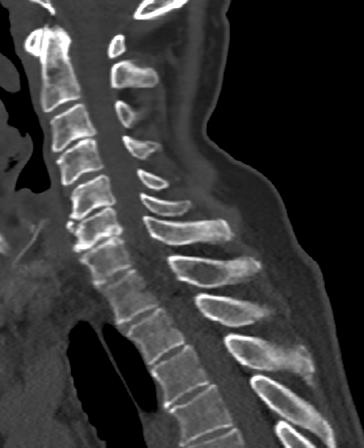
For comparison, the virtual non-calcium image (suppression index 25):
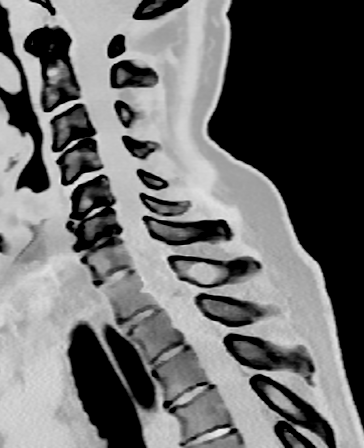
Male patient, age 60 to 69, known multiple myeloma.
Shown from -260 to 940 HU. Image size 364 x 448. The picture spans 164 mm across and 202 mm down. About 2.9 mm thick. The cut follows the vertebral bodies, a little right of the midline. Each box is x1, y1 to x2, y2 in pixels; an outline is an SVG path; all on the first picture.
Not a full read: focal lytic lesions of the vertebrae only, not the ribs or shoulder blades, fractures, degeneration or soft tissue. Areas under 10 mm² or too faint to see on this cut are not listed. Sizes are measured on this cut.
First image: sagittal reconstruction of a spine CT, conventional image; unenhanced low-dose dual-energy scan.
The image shows C1 to T5.
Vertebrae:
C1: x1=25 y1=28 x2=124 y2=58
C2: x1=38 y1=27 x2=157 y2=112
C3: x1=51 y1=100 x2=136 y2=151
C4: x1=57 y1=135 x2=159 y2=185
C5: x1=70 y1=169 x2=168 y2=219
C6: x1=67 y1=194 x2=191 y2=251
C7: x1=80 y1=215 x2=231 y2=286
T1: x1=104 y1=256 x2=259 y2=323
T2: x1=127 y1=294 x2=265 y2=363
T3: x1=150 y1=334 x2=312 y2=407
T4: x1=170 y1=374 x2=335 y2=447
T5: x1=190 y1=420 x2=314 y2=447
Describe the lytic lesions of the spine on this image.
Lytic lesion, 5 mm, at x1=48 y1=68 x2=58 y2=76.
Lytic lesion, 4 mm, at x1=58 y1=119 x2=66 y2=127.
Lytic lesion, 7 mm, at x1=65 y1=152 x2=78 y2=163.
Lytic lesion, 7 mm, at x1=79 y1=198 x2=91 y2=211.
Lytic lesion, 10 mm, at x1=89 y1=252 x2=110 y2=271; attenuation near 160 HU.